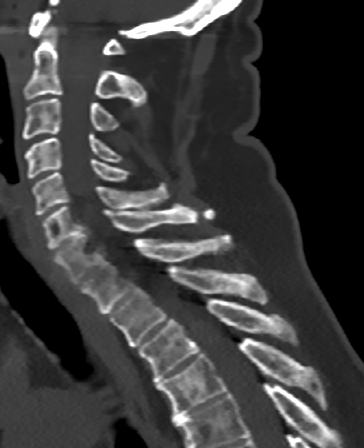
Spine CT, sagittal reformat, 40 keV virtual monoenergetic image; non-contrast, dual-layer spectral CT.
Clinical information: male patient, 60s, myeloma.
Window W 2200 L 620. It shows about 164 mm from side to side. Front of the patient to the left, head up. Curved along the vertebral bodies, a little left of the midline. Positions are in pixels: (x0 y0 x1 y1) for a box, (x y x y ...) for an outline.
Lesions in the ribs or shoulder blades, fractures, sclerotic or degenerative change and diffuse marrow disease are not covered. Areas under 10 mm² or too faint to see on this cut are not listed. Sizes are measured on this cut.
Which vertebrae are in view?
Levels shown: C1 to T6.
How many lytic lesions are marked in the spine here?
Seven focal lytic lesions.
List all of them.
- 6 by 2 mm focal lytic lesion, at (40 59 46 71).
- 8 by 4 mm focal lytic lesion, at (29 119 39 133).
- 8 by 3 mm focal lytic lesion, at (51 221 58 237).
- 11 by 4 mm focal lytic lesion, at (172 388 188 409).
- 14 by 5 mm focal lytic lesion, at (203 363 215 393).
- 8 by 6 mm focal lytic lesion, at (198 424 210 441).
- 6 by 3 mm focal lytic lesion, at (232 419 239 430).